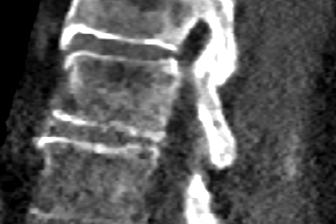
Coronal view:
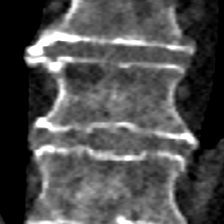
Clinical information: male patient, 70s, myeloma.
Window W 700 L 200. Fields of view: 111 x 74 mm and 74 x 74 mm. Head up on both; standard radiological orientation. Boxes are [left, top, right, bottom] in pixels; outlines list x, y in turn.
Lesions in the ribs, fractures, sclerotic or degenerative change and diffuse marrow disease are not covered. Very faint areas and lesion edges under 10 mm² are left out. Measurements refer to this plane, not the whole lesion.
Spine CT, one level in sagittal and coronal reformats, conventional image; unenhanced low-dose dual-energy scan.
The pictures show the thoracic spine.
Centered on T11. Also in view: T10 and T12.
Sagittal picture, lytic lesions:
- Lytic lesion, partly visible, at [127, 0, 159, 11].
- Lytic lesion, 5 x 5 mm, at [62, 96, 76, 111].
- Lytic lesion, 9 x 6 mm, at [109, 63, 135, 81].
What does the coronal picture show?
- Lytic lesion, partly visible, at [131, 0, 151, 22].
- Lytic lesion, 12 x 6 mm, at [66, 64, 102, 83].
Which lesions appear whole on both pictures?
The lesion at [109, 63, 135, 81] (sagittal) is the one at [66, 64, 102, 83] (coronal): 9 mm front to back, 12 mm side to side, 6 mm tall.